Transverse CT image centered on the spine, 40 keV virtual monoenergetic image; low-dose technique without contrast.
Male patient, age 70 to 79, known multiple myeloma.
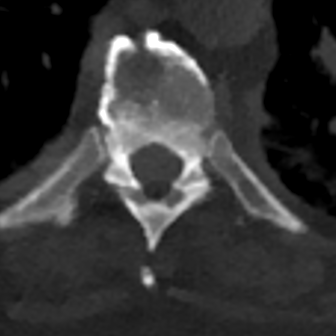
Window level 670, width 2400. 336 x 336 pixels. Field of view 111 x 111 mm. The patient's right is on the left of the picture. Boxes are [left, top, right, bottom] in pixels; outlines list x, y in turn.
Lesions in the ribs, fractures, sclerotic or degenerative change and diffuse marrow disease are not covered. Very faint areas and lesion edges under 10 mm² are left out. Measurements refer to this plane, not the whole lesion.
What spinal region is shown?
The slice lies in the thoracic spine.
Levels in the slice: T8 and T9.
The vertebra's cross-section is at [62, 32, 213, 223].
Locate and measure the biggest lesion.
- 17 mm focal osteolytic lesion, outline [140, 47, 148, 51, 160, 63, 163, 71, 156, 78, 152, 77, 146, 88, 141, 87, 138, 79, 133, 77, 127, 79, 125, 84, 128, 93, 127, 96, 123, 96, 115, 85, 117, 69, 124, 59, 131, 58].